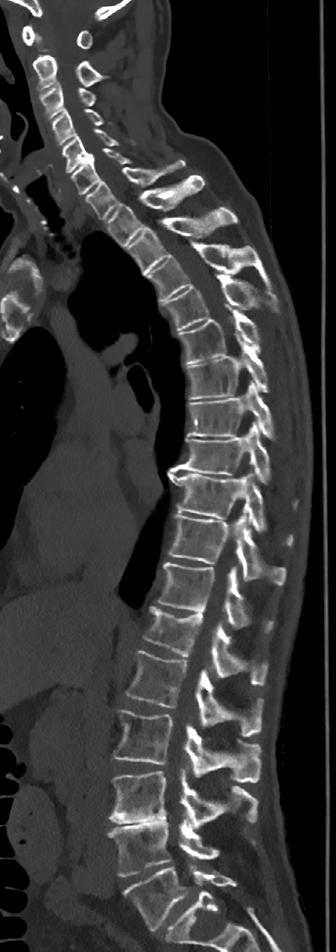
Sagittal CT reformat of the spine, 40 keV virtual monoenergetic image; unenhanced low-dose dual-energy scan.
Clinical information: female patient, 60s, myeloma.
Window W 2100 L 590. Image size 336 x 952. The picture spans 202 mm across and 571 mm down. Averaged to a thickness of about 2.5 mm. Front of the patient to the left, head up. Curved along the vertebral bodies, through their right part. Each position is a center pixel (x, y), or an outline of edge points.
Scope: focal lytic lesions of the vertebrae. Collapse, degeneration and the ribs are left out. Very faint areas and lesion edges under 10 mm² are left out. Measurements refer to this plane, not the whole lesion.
The image shows C1 to L5.
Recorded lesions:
9 mm focal lytic lesion, at center (82, 180).
7 mm focal lytic lesion, at center (122, 235).
15 mm focal lytic lesion, at center (217, 257).
7 mm focal lytic lesion, in 2 parts (size of the first), center (190, 314) and center (185, 302).
14 mm focal lytic lesion, at center (211, 336).
7 mm focal lytic lesion, at center (207, 371).
11 mm focal lytic lesion, at center (225, 383).
4 mm focal lytic lesion, at center (218, 486).
14 mm focal lytic lesion, at center (135, 729).
6 mm focal lytic lesion, at center (139, 790).
7 mm focal lytic lesion, at center (144, 836).
10 mm focal lytic lesion, at center (159, 885).